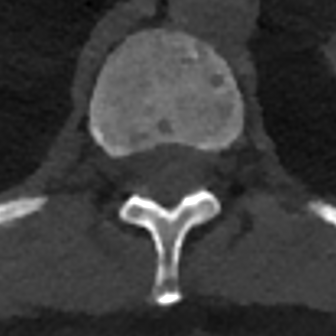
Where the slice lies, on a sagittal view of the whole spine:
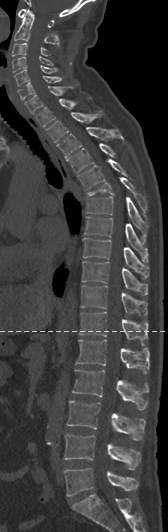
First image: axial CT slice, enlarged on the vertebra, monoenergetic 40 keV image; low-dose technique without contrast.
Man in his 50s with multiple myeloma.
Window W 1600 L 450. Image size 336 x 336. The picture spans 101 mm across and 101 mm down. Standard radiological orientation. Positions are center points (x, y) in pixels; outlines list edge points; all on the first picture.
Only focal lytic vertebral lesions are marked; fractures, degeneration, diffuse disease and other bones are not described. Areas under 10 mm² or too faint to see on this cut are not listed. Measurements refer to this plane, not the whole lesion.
Level: T12.
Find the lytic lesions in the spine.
5 x 4 mm osteolytic lesion, at center (165, 126). Osteolytic lesion, 5 x 4 mm, at center (217, 80).
In all, two osteolytic lesions on this image.